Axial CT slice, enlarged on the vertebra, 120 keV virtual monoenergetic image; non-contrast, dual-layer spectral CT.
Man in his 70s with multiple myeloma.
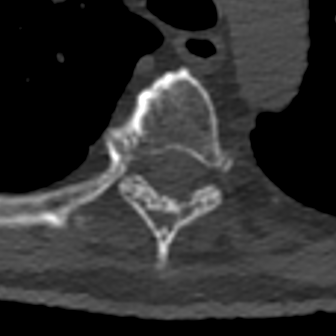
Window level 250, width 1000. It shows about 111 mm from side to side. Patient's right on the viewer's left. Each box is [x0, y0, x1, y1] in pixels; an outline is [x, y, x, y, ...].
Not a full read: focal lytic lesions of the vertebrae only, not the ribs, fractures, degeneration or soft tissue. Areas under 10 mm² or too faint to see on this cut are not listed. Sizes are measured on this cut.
The slice lies in the thoracic spine.
The vertebra's cross-section is at [121, 69, 221, 263].
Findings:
6 x 4 mm lytic lesion, at [195, 116, 209, 130].